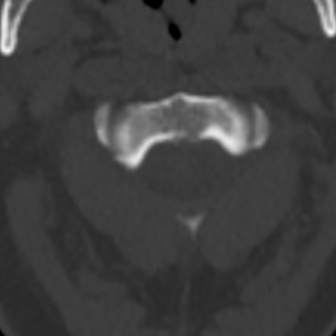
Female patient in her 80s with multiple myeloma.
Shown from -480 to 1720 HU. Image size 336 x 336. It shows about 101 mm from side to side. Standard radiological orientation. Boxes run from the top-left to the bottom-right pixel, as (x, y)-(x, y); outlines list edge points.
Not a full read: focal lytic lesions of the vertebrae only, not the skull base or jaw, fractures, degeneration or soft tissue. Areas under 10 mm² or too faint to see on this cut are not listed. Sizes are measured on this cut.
Transverse CT image centered on the spine, standard (polyenergetic) image; low-dose, no contrast.
Levels in the slice: C1 and C2.
Findings:
No lytic lesion is recorded on this cut.